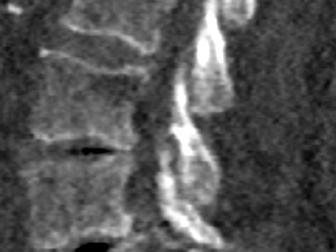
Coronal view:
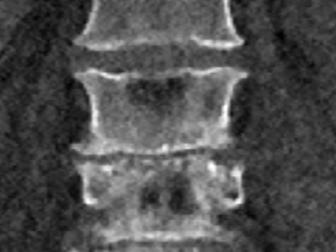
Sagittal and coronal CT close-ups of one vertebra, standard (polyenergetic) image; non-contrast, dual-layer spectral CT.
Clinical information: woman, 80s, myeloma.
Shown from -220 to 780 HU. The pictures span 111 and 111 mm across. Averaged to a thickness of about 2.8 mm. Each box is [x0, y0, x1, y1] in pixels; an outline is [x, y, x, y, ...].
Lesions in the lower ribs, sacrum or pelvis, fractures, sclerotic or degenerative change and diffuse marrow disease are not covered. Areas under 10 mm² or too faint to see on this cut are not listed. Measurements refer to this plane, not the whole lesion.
Lumbar spine.
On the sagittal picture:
5 x 3 mm focal lytic lesion, at [85, 9, 98, 22]. Focal lytic lesion, 15 x 9 mm, outline [101, 76, 125, 76, 135, 79, 137, 88, 130, 97, 115, 104, 106, 90, 93, 88, 96, 80].
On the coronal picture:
Focal lytic lesion, 19 x 10 mm, outline [167, 78, 180, 78, 184, 87, 180, 93, 174, 94, 166, 103, 157, 107, 153, 104, 134, 104, 129, 100, 127, 85, 138, 80, 157, 80, 164, 83].
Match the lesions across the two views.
The lesion at [93, 76, 137, 104] (sagittal) is the one at [126, 78, 184, 107] (coronal): 15 mm front to back, 19 mm side to side, 10 mm tall.